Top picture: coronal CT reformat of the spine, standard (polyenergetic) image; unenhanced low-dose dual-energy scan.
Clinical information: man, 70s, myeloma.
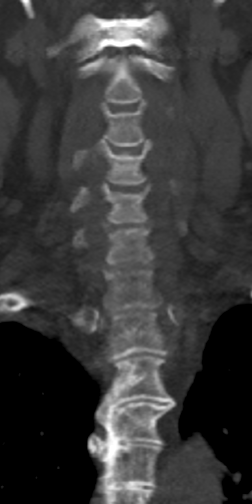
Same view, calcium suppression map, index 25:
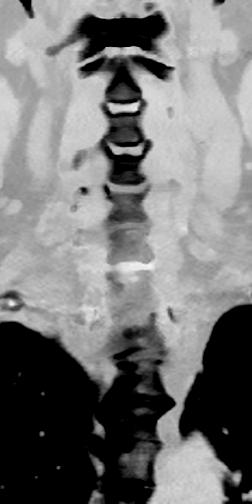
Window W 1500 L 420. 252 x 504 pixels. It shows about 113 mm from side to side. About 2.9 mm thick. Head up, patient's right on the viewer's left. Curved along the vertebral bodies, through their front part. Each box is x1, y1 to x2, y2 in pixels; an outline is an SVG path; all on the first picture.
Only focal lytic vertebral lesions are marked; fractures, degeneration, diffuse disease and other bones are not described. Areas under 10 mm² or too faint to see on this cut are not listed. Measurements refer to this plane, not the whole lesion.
The image shows C1 to T5.
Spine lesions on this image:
No lytic lesion is recorded on this cut.